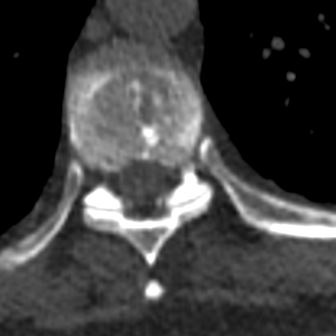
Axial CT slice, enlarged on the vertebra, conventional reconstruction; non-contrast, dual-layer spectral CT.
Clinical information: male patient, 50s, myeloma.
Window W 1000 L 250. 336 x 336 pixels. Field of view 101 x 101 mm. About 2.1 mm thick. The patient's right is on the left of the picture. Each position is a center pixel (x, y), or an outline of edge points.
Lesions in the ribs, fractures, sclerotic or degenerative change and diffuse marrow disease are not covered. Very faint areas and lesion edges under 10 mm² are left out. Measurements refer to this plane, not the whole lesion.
Thoracic spine.
Findings:
No lytic lesion is recorded on this cut.